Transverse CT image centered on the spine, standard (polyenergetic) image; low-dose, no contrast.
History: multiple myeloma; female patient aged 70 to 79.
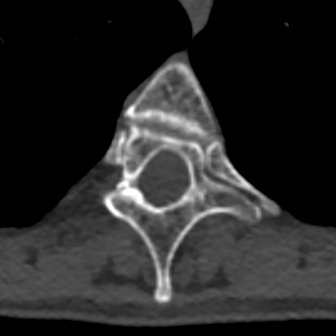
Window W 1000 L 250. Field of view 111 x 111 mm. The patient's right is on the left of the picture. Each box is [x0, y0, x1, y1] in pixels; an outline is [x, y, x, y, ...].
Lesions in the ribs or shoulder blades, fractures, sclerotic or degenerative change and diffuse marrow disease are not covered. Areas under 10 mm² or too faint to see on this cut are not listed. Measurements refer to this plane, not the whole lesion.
Region: thoracic spine.
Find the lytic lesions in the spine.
Osteolytic lesion, 0.5 x 0.3 cm, at [161, 85, 170, 99]. Osteolytic lesion, 0.4 x 0.4 cm, at [169, 75, 180, 86].
Summary: two osteolytic lesions.